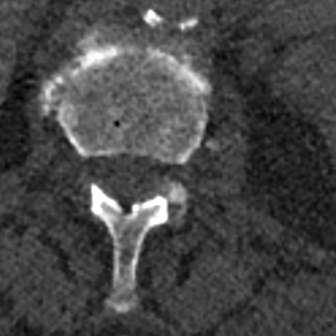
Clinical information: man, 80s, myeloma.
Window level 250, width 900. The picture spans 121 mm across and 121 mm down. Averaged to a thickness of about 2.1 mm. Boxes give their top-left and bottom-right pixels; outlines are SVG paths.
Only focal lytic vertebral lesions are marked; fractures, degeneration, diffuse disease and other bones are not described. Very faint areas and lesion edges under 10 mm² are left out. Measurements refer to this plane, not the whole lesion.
Axial CT of the spine, zoomed in, conventional image; low-dose technique without contrast.
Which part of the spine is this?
Region: lumbar spine.
The vertebra's cross-section is at x1=40 y1=45 x2=210 y2=310.
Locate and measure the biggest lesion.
No lytic lesion was outlined on this cut.